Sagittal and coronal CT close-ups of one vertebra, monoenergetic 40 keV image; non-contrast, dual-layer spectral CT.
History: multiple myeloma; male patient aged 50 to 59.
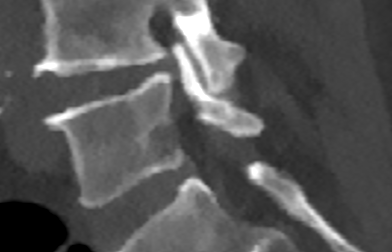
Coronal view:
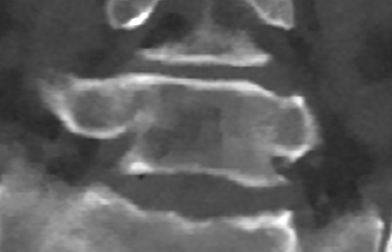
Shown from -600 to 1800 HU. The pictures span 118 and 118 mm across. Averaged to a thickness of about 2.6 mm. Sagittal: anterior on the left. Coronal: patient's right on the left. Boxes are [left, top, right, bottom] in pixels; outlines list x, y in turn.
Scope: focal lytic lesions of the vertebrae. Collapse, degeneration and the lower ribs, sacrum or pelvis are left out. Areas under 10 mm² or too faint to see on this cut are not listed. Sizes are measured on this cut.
Region: lumbar spine.
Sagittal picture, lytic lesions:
- 11 mm osteolytic lesion, at [149, 125, 174, 158].
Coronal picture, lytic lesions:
- 18 mm osteolytic lesion, outline [179, 106, 180, 138, 175, 141, 177, 154, 173, 155, 170, 147, 168, 153, 160, 159, 147, 157, 143, 149, 143, 134, 149, 129, 171, 130, 175, 125].
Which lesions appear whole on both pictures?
Sagittal [149, 125, 174, 158] matches coronal [143, 106, 180, 159]; AP 8 mm, transverse 11 mm, craniocaudal 16 mm.